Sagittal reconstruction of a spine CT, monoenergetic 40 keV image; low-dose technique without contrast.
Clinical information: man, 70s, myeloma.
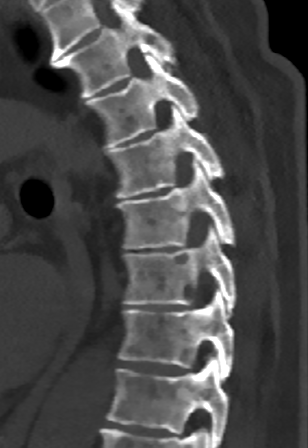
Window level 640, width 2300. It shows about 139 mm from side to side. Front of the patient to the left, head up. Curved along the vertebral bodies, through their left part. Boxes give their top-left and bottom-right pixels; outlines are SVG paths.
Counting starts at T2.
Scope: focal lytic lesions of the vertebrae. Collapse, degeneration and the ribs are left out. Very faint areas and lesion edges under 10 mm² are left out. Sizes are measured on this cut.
The image shows T2 to T10.
Findings:
6 mm lytic lesion, at x1=158 y1=276 x2=164 y2=289. 6 mm lytic lesion, at x1=175 y1=254 x2=187 y2=263. 6 mm lytic lesion, at x1=184 y1=284 x2=192 y2=297. 4 mm lytic lesion, at x1=147 y1=386 x2=156 y2=395.
Total: four lytic lesions.